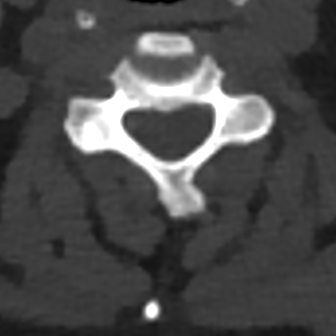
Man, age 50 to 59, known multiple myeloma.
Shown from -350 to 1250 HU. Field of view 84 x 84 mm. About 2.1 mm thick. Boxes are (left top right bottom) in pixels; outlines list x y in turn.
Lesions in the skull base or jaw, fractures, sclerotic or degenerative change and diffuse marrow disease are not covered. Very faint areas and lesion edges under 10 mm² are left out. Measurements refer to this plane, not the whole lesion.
Spine CT, axial close-up, 40 keV virtual monoenergetic image; non-contrast, dual-layer spectral CT.
Region: cervical spine.
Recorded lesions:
No lytic lesion was outlined on this cut.